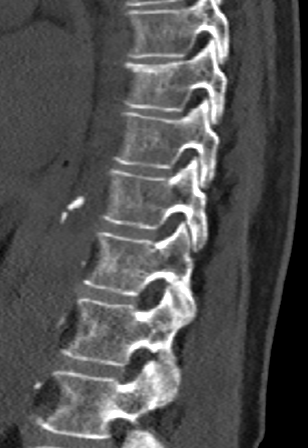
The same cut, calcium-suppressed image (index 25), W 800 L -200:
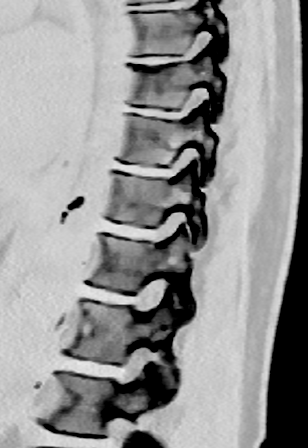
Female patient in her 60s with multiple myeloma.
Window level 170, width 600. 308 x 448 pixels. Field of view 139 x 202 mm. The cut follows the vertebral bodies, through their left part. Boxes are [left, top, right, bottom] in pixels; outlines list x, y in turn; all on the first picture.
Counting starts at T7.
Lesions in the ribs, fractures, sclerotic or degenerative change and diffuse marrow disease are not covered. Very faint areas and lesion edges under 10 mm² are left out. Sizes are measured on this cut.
First image: sagittal reconstruction of a spine CT, monoenergetic 120 keV image; non-contrast, dual-layer spectral CT.
Levels shown: T7 to L3.
Vertebrae:
T7: [127, 0, 221, 4]
T8: [129, 0, 228, 62]
T9: [125, 40, 226, 122]
T10: [116, 100, 217, 186]
T11: [105, 159, 206, 249]
T12: [84, 222, 195, 321]
L1: [62, 288, 183, 365]
L2: [36, 361, 178, 438]
L3: [41, 430, 160, 447]
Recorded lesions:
Focal osteolytic lesion, 0.7 x 0.5 cm, at [169, 135, 182, 147]. 0.6 x 0.3 cm focal osteolytic lesion, at [175, 191, 187, 200].
Summary: two focal osteolytic lesions.